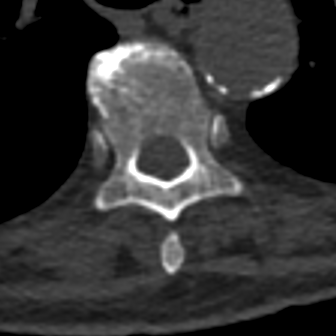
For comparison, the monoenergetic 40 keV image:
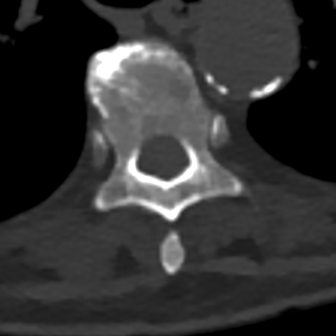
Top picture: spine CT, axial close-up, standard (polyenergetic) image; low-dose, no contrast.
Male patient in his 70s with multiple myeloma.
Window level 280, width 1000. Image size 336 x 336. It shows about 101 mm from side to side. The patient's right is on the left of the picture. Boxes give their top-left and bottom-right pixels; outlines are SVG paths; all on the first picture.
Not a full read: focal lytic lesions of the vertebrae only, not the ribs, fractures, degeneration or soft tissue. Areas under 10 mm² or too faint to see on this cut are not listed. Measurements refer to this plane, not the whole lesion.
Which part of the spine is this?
The slice lies in the thoracic spine.
The vertebra's cross-section is at x1=87 y1=43 x2=245 y2=220.
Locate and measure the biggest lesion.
No focal lytic lesion is marked on this image.